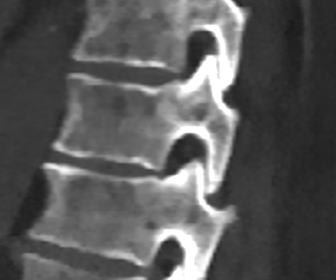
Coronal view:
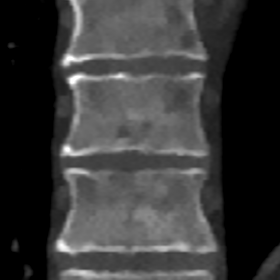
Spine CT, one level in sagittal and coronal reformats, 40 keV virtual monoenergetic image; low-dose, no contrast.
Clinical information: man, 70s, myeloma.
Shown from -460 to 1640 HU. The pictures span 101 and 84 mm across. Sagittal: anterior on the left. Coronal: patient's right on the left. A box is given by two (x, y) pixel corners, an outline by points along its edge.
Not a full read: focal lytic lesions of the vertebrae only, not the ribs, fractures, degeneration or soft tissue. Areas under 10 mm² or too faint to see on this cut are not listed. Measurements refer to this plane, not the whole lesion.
The pictures show the thoracic spine.
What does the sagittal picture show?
[{"label": "focal osteolytic lesion", "size": "5 by 4 mm", "location": "(112, 97)-(126, 114)"}]
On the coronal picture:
[{"label": "focal osteolytic lesion", "size": "6 by 5 mm", "location": "(174, 90)-(189, 107)"}]
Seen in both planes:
The lesion at (112, 97)-(126, 114) (sagittal) is the one at (174, 90)-(189, 107) (coronal): 4 mm front to back, 5 mm side to side, 5 mm tall.